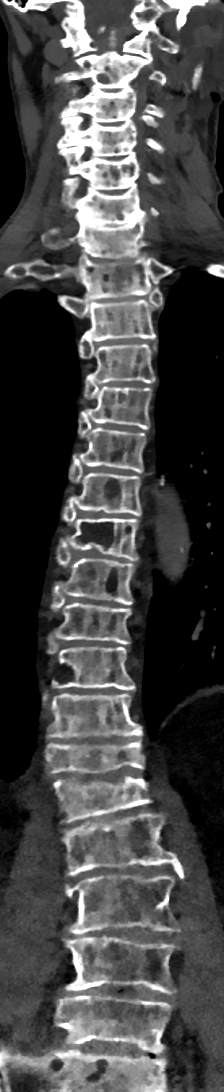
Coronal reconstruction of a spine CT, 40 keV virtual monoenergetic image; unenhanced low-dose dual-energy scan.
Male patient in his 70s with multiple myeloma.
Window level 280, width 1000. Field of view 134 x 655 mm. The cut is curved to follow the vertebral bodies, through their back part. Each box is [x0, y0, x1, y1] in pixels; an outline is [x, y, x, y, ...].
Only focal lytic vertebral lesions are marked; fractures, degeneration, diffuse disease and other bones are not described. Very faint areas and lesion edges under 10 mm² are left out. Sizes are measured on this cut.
Levels shown: C1 to L5.
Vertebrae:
C1: [60, 18, 178, 59]
C2: [59, 52, 165, 87]
C3: [62, 86, 163, 121]
C4: [57, 116, 161, 155]
C5: [60, 146, 160, 189]
C6: [62, 179, 158, 224]
C7: [42, 213, 148, 258]
T1: [81, 256, 150, 298]
T2: [88, 300, 155, 340]
T3: [94, 344, 155, 382]
T4: [89, 387, 151, 427]
T5: [81, 429, 145, 471]
T6: [76, 473, 140, 514]
T7: [70, 519, 137, 559]
T8: [65, 559, 134, 603]
T9: [57, 604, 130, 643]
T10: [52, 647, 135, 689]
T11: [47, 695, 142, 736]
T12: [45, 743, 145, 772]
L1: [53, 777, 150, 821]
L2: [63, 814, 179, 874]
L3: [66, 876, 176, 932]
L4: [66, 938, 175, 993]
L5: [55, 995, 170, 1053]
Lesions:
Lytic lesion, 7 x 3 mm, at [161, 42, 172, 46].
Lytic lesion, 9 x 6 mm, seen as 2 separate areas, of which the first was measured, [97, 74, 109, 83] and [84, 60, 95, 68].
Lytic lesion, 7 x 6 mm, seen as 2 separate areas, of which the first was measured, [123, 165, 133, 174] and [111, 170, 118, 178].
Lytic lesion, 7 x 4 mm, at [131, 224, 139, 233].
Lytic lesion, 5 x 3 mm, at [103, 274, 108, 280].
Lytic lesion, 13 x 5 mm, at [135, 264, 145, 285].
Lytic lesion, 6 x 3 mm, at [143, 324, 148, 332].
Lytic lesion, 11 x 4 mm, at [99, 352, 108, 367].
Lytic lesion, 9 x 6 mm, seen as 3 separate areas, of which the first was measured, [141, 365, 150, 378], [136, 353, 141, 363] and [133, 368, 137, 376].
Lytic lesion, 6 x 4 mm, at [104, 409, 111, 417].
Lytic lesion, 6 x 5 mm, at [137, 412, 145, 421].
Lytic lesion, 20 x 7 mm, at [110, 439, 135, 461].
Lytic lesion, 15 x 11 mm, seen as 2 separate areas, of which the first was measured, [104, 478, 121, 501] and [131, 491, 135, 507].
Lytic lesion, 34 x 17 mm, outline [83, 522, 110, 522, 114, 524, 114, 528, 118, 527, 117, 524, 120, 524, 121, 528, 130, 526, 130, 531, 122, 533, 117, 544, 113, 544, 107, 549, 104, 549, 102, 545, 93, 541, 82, 543, 75, 540, 75, 538, 82, 533, 80, 525].
Lytic lesion, 5 x 4 mm, at [88, 568, 94, 575].
Lytic lesion, 17 x 8 mm, at [104, 568, 117, 595].
Lytic lesion, 10 x 6 mm, at [73, 614, 82, 630].
Lytic lesion, 10 x 4 mm, at [108, 615, 116, 630].
Lytic lesion, 13 x 11 mm, at [55, 664, 75, 683].
Lytic lesion, 9 x 5 mm, seen as 2 separate areas, of which the first was measured, [108, 671, 119, 681] and [112, 652, 117, 666].
Lytic lesion, 7 x 3 mm, seen as 2 separate areas, of which the first was measured, [107, 711, 111, 722] and [115, 704, 121, 711].
Lytic lesion, 8 x 6 mm, at [117, 751, 128, 761].
Lytic lesion, 14 x 5 mm, at [89, 794, 111, 802].
Lytic lesion, 6 x 4 mm, at [128, 789, 134, 798].
Lytic lesion, 14 x 10 mm, at [71, 841, 88, 864].
Lytic lesion, 23 x 12 mm, at [128, 819, 148, 857].
Lytic lesion, 29 x 15 mm, seen as 3 separate areas, of which the first was measured, outline [123, 883, 135, 883, 142, 886, 143, 888, 146, 888, 148, 891, 153, 888, 160, 887, 161, 884, 164, 883, 166, 883, 166, 885, 161, 897, 161, 901, 157, 902, 154, 907, 146, 907, 142, 904, 136, 904, 141, 902, 137, 890, 134, 890, 131, 886, 119, 887], [85, 894, 101, 911] and [161, 909, 167, 918].
Lytic lesion, 9 x 4 mm, at [86, 948, 94, 961].
Lytic lesion, 20 x 9 mm, at [146, 949, 160, 980].
Lytic lesion, 7 x 3 mm, at [147, 1008, 158, 1012].